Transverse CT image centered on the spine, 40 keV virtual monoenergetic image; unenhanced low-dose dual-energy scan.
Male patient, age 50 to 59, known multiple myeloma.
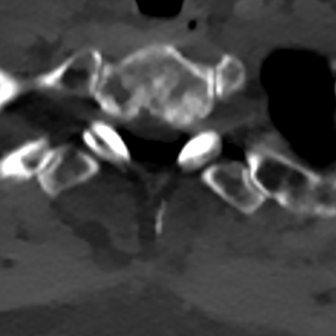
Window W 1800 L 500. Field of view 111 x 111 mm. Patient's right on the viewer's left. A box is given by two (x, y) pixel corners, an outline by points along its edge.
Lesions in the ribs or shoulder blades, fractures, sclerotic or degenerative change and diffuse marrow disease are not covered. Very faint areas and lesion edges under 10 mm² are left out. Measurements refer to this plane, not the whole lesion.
The slice lies in the thoracic spine.
Recorded lesions:
Lytic lesion, 10 x 7 mm, at (104, 76)-(129, 105). 13 x 8 mm lytic lesion, seen as 2 separate areas, of which the first was measured, outline (183, 72) (190, 73) (206, 84) (207, 89) (199, 94) (186, 91) (179, 97) (172, 97) (170, 94) (181, 79) and (128, 63)-(149, 82).
Total: two lytic lesions. Largest: 13 x 8 mm.